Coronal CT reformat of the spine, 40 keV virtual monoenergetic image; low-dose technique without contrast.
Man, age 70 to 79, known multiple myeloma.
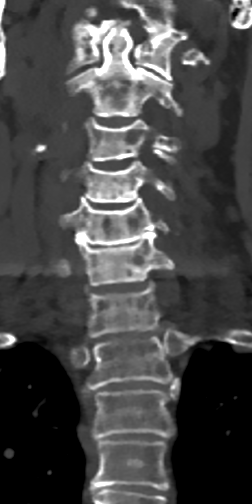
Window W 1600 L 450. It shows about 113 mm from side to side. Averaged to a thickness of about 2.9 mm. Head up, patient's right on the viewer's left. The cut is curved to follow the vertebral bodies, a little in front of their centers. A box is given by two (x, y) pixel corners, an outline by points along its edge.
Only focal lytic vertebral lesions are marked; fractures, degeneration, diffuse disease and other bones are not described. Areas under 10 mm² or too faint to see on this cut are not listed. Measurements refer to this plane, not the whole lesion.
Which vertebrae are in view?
Levels shown: C1 to T4.
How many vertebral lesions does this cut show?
13 focal lytic lesions.
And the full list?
6 x 5 mm focal lytic lesion, at (119, 81)-(130, 92).
6 x 4 mm focal lytic lesion, at (92, 128)-(101, 139).
9 x 6 mm focal lytic lesion, at (125, 130)-(142, 143).
5 x 4 mm focal lytic lesion, at (101, 219)-(112, 228).
6 x 5 mm focal lytic lesion, at (127, 217)-(139, 228).
7 x 4 mm focal lytic lesion, at (128, 255)-(143, 264).
6 x 4 mm focal lytic lesion, at (95, 317)-(104, 330).
6 x 4 mm focal lytic lesion, at (97, 301)-(107, 312).
7 x 4 mm focal lytic lesion, at (138, 294)-(148, 307).
4 x 3 mm focal lytic lesion, at (138, 345)-(145, 353).
6 x 5 mm focal lytic lesion, at (155, 364)-(166, 374).
9 x 7 mm focal lytic lesion, at (144, 446)-(159, 463).
Partly shown focal lytic lesion, at (141, 499)-(157, 503).